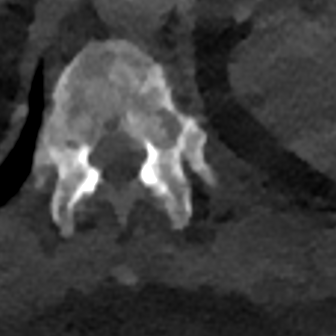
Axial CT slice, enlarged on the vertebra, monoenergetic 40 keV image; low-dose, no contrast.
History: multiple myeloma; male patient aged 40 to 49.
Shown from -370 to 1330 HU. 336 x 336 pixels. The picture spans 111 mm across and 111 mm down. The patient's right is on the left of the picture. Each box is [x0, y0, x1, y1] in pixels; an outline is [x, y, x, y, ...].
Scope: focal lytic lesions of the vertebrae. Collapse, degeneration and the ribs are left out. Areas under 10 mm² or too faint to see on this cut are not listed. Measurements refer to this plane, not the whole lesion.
Thoracic spine.
This is T12.
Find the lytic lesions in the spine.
[{"label": "focal lytic lesion", "size": "1.1 x 0.6 cm", "location": "outline [162, 109, 175, 117, 179, 124, 179, 132, 175, 139, 169, 139, 168, 130, 163, 127, 162, 118, 156, 113]"}]